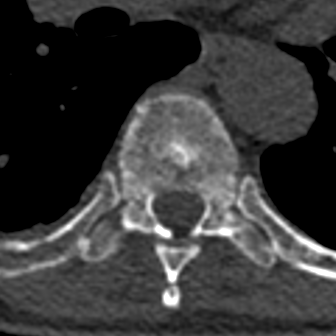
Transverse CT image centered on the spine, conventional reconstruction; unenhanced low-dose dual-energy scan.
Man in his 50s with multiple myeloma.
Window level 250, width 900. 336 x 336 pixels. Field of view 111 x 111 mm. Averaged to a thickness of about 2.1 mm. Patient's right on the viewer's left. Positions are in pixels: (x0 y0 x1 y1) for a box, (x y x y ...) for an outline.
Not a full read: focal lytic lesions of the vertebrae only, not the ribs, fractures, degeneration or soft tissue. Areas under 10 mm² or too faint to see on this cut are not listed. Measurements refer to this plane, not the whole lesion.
Thoracic spine.
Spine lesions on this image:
1.1 x 0.4 cm lytic lesion, at (151 102 184 117). 0.7 x 0.4 cm lytic lesion, at (176 167 195 180).
Total: two lytic lesions. The largest measures 1.1 x 0.4 cm.